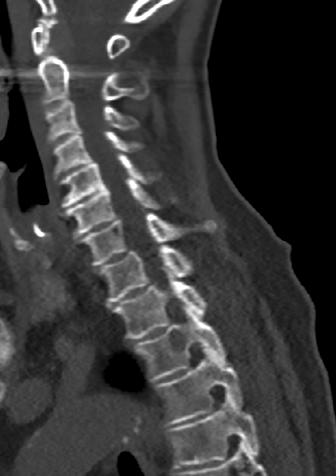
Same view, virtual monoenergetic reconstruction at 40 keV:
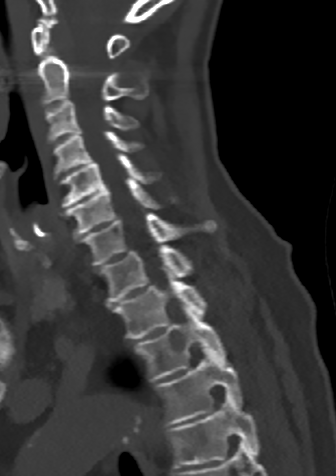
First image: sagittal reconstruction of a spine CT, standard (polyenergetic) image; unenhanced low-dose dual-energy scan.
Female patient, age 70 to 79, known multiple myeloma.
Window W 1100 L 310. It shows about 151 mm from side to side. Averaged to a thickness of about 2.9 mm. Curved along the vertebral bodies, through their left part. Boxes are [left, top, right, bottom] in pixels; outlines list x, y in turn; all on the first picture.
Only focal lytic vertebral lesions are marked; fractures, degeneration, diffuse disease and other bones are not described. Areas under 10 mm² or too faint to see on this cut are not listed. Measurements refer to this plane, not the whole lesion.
The image shows C1 to T6.
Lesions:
0.7 x 0.3 cm lytic lesion, at [75, 173, 85, 186]. Lytic lesion, 0.5 x 0.2 cm, at [156, 351, 161, 362]. 1.0 x 0.7 cm lytic lesion, at [170, 330, 185, 350]. Partly visible lytic lesion, at [229, 468, 237, 475].
Summary: four lytic lesions.